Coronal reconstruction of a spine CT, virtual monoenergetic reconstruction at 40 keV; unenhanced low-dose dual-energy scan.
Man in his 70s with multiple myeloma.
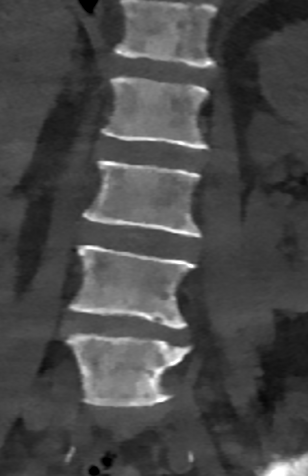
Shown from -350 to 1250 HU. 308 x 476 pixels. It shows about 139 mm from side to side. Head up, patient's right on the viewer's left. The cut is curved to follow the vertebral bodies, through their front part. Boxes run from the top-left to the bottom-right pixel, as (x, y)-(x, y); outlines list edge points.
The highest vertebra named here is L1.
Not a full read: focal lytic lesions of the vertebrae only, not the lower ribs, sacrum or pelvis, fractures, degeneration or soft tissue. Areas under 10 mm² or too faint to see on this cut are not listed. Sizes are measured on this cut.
Vertebrae in view: L1 to L5.
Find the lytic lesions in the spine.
13 by 8 mm osteolytic lesion, at (95, 254)-(112, 280).
Total: one osteolytic lesion.